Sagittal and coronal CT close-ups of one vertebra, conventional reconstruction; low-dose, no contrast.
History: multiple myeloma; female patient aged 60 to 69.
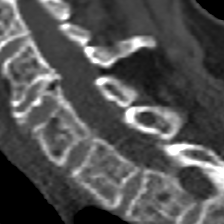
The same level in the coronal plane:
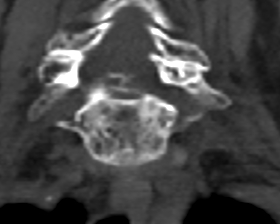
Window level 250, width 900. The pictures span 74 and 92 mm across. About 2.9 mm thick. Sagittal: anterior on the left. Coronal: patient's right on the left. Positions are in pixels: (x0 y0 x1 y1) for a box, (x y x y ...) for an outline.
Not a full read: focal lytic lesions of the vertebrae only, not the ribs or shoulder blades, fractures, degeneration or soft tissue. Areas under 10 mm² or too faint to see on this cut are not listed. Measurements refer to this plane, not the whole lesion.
Cervical and thoracic spine.
Centered on C7. Neighbors in view: C4, C5, C6, T1, T2 and T3.
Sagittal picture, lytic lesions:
- Osteolytic lesion, 6 x 4 mm, at (46 118 57 136).
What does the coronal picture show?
Osteolytic lesion, 12 x 8 mm, at (111 109 136 144).
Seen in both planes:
The lesion at (46 118 57 136) (sagittal) is the one at (111 109 136 144) (coronal).